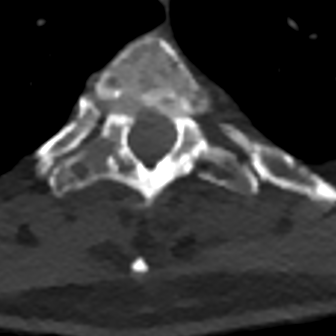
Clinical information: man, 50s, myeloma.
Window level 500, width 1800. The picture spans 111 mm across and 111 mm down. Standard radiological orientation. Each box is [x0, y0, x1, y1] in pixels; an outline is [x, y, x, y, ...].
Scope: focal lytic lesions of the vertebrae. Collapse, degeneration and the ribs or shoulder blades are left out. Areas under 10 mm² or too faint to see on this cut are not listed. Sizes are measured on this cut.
Transverse CT image centered on the spine, monoenergetic 40 keV image; low-dose technique without contrast.
Thoracic spine.
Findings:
Osteolytic lesion, 6 mm, at [193, 91, 206, 105].